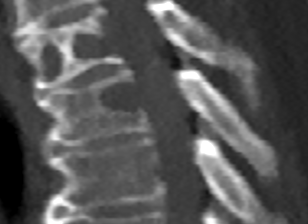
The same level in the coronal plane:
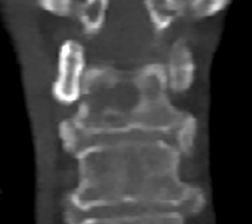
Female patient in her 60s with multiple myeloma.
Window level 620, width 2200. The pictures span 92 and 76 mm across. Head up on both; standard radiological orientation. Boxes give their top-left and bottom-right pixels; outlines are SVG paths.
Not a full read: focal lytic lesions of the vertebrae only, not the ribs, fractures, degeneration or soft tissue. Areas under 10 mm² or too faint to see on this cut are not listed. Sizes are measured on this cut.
Sagittal and coronal CT close-ups of one vertebra, 40 keV virtual monoenergetic image; low-dose, no contrast.
The pictures show the thoracic spine.
The pictures are centered on T6. Also in view: T4, T5, T7 and T8.
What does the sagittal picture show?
[{"label": "osteolytic lesion", "size": "1.6 x 1.0 cm", "location": "seen as 2 separate areas, of which the first was measured, x1=73 y1=17 x2=117 y2=57 and x1=43 y1=44 x2=62 y2=79"},
{"label": "osteolytic lesion", "size": "1.4 x 0.9 cm", "location": "x1=99 y1=82 x2=143 y2=113"}]
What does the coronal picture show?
[{"label": "osteolytic lesion", "size": "1.7 x 1.0 cm", "location": "x1=86 y1=84 x2=140 y2=119"},
{"label": "osteolytic lesion", "size": "0.6 x 0.3 cm", "location": "x1=105 y1=114 x2=123 y2=126"},
{"label": "osteolytic lesion", "size": "0.7 x 0.6 cm", "location": "x1=88 y1=152 x2=108 y2=172"}]
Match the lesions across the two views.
The lesion at x1=99 y1=82 x2=143 y2=113 (sagittal) is the one at x1=86 y1=84 x2=140 y2=119 (coronal): 13 mm front to back, 16 mm side to side, 11 mm tall.